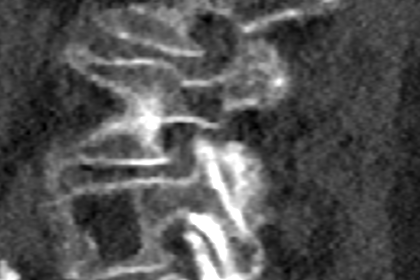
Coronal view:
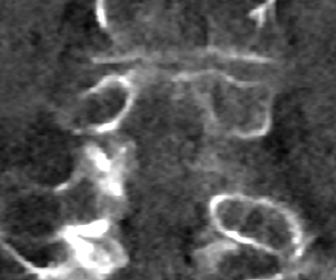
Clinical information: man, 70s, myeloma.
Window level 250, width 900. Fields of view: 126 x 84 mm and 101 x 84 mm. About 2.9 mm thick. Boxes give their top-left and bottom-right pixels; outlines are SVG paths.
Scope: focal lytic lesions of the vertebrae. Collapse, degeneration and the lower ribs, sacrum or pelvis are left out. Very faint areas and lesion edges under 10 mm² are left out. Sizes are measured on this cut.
Spine CT, one level in sagittal and coronal reformats, standard (polyenergetic) image; non-contrast, dual-layer spectral CT.
Lumbar spine.
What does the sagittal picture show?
Focal lytic lesion, 5 by 2 mm, at x1=93 y1=67 x2=109 y2=75. 10 by 6 mm focal lytic lesion, at x1=190 y1=95 x2=221 y2=116. Focal lytic lesion, 24 by 18 mm, outline M120 192L127 194L136 215L134 223L139 247L136 253L122 260H104L94 236L76 223L73 202L83 195H115Z.
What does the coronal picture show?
Focal lytic lesion, partly visible, seen as 2 separate areas, x1=108 y1=0 x2=138 y2=18 and x1=211 y1=0 x2=261 y2=16. Focal lytic lesion, 12 by 6 mm, at x1=87 y1=96 x2=122 y2=122. Focal lytic lesion, 16 by 12 mm, at x1=12 y1=196 x2=60 y2=237.
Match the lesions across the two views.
Sagittal x1=190 y1=95 x2=221 y2=116 matches coronal x1=87 y1=96 x2=122 y2=122; AP 9 mm, transverse 11 mm, craniocaudal 8 mm.